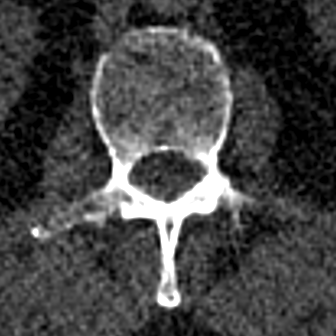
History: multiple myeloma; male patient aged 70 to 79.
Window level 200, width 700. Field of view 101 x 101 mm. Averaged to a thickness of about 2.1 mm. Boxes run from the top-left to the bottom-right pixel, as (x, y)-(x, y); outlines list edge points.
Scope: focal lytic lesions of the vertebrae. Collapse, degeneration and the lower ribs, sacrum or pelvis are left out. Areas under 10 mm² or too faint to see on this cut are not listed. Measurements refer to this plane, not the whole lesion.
Axial CT slice, enlarged on the vertebra, conventional reconstruction; low-dose technique without contrast.
Region: lumbar spine.
Level: L1.
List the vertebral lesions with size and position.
No lytic lesion was outlined on this cut.